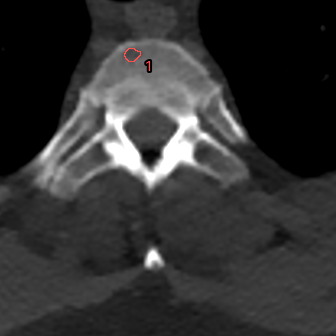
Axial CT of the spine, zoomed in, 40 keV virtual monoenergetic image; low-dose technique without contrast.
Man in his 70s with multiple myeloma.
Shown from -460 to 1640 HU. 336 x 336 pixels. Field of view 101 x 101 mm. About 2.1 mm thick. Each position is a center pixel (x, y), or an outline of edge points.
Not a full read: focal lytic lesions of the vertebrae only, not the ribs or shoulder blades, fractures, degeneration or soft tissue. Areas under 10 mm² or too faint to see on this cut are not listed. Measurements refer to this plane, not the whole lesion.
Thoracic spine.
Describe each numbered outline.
1. 4 by 3 mm focal osteolytic lesion, at center (132, 54).